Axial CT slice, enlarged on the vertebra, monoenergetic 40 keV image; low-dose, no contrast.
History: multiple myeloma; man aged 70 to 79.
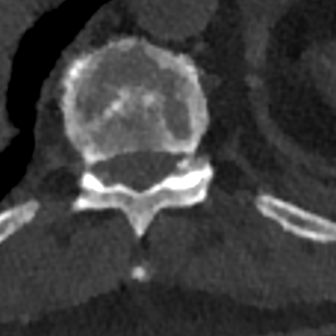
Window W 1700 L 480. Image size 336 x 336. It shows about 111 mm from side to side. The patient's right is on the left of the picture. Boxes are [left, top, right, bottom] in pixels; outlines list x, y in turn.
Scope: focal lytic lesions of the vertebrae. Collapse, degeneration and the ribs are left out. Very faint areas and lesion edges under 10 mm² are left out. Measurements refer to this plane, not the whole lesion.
Region: thoracic spine.
Vertebra: [61, 39, 211, 235].
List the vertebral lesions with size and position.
No focal lytic lesion is marked on this image.